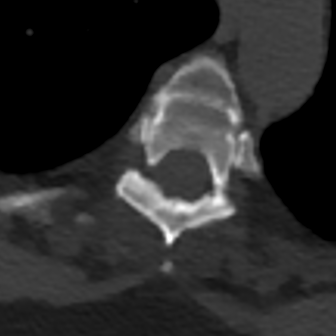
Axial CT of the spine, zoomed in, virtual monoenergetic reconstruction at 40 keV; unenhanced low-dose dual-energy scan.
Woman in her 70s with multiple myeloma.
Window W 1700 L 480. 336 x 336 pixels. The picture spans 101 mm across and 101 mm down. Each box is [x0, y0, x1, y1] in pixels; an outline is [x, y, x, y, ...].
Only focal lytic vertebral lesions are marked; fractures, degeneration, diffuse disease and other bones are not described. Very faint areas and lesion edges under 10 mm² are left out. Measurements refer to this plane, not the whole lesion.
Region: thoracic spine.
Findings:
No lytic lesion is recorded on this cut.